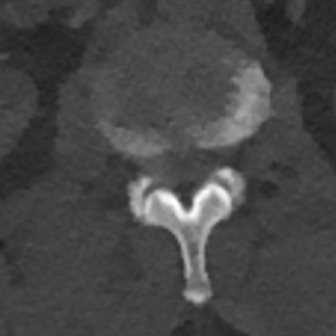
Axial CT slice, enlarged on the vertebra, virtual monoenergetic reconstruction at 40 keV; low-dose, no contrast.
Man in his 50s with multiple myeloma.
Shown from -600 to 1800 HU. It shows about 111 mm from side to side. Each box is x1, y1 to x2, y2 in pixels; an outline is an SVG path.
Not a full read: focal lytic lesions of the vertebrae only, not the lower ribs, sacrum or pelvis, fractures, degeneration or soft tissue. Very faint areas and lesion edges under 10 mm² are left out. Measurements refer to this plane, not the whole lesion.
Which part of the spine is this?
The slice lies in the lumbar spine.
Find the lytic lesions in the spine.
No focal lytic lesion is marked on this image.